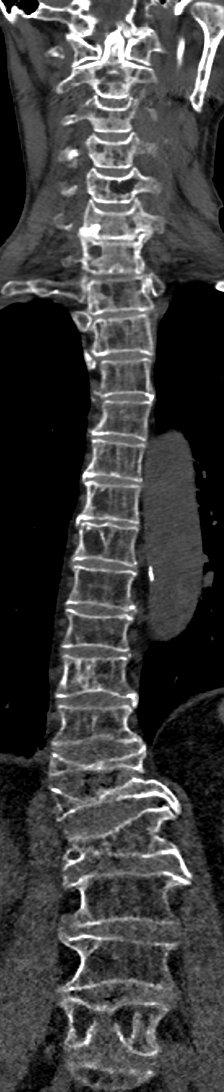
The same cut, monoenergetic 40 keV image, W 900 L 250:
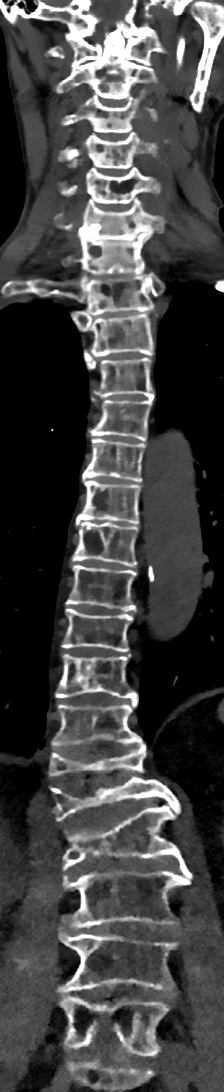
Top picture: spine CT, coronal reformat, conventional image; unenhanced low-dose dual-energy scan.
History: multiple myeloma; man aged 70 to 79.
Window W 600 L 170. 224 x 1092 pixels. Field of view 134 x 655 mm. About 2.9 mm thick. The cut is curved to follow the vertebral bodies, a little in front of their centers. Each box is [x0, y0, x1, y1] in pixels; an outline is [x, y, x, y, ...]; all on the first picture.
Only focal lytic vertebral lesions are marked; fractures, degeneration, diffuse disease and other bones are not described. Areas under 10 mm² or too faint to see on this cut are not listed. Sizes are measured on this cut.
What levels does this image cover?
Vertebrae in view: C1 to L5.
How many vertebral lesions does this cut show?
34 lytic lesions.
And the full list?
Lytic lesion, 5 by 3 mm, at [138, 43, 143, 49].
Lytic lesion, 19 by 14 mm, outline [105, 66, 110, 66, 110, 68, 106, 71, 109, 74, 116, 75, 121, 72, 124, 82, 107, 81, 106, 85, 109, 87, 109, 89, 107, 91, 100, 91, 99, 84, 103, 82, 105, 78, 97, 77, 95, 75, 95, 72].
Lytic lesion, 8 by 5 mm, seen as 2 separate areas, of which the first was measured, [96, 108, 107, 117] and [120, 108, 130, 118].
Lytic lesion, 6 by 5 mm, at [95, 144, 103, 151].
Lytic lesion, 17 by 10 mm, at [112, 144, 135, 163].
Lytic lesion, 10 by 5 mm, at [96, 181, 105, 194].
Lytic lesion, 18 by 9 mm, at [109, 179, 137, 193].
Lytic lesion, 8 by 4 mm, at [126, 217, 135, 227].
Lytic lesion, 11 by 8 mm, at [87, 242, 101, 257].
Lytic lesion, 7 by 4 mm, at [88, 260, 96, 269].
Lytic lesion, 5 by 4 mm, at [99, 301, 105, 308].
Lytic lesion, 16 by 13 mm, outline [120, 282, 124, 283, 125, 286, 122, 290, 118, 302, 114, 303, 112, 296, 104, 294, 101, 291, 100, 287, 102, 285, 107, 285, 111, 288, 115, 284].
Lytic lesion, 7 by 4 mm, at [140, 294, 148, 303].
Lytic lesion, 14 by 10 mm, at [108, 325, 124, 347].
Lytic lesion, 11 by 6 mm, at [105, 366, 115, 382].
Lytic lesion, 16 by 6 mm, at [136, 364, 145, 390].
Lytic lesion, 14 by 9 mm, seen as 3 separate areas, of which the first was measured, [106, 412, 127, 430], [126, 405, 145, 417] and [131, 422, 138, 431].
Lytic lesion, 7 by 4 mm, seen as 2 separate areas, of which the first was measured, [110, 446, 116, 457] and [127, 448, 131, 462].
Lytic lesion, 15 by 9 mm, at [92, 489, 107, 511].
Lytic lesion, 17 by 11 mm, seen as 2 separate areas, of which the first was measured, [83, 531, 103, 554] and [110, 532, 124, 559].
Lytic lesion, 19 by 12 mm, seen as 2 separate areas, of which the first was measured, [79, 570, 99, 599] and [113, 579, 125, 604].
Lytic lesion, 22 by 9 mm, seen as 2 separate areas, of which the first was measured, [84, 629, 120, 645] and [71, 616, 83, 642].
Lytic lesion, 10 by 4 mm, seen as 2 separate areas, of which the first was measured, [68, 663, 75, 679] and [68, 686, 80, 692].
Lytic lesion, 18 by 13 mm, seen as 2 separate areas, of which the first was measured, [99, 670, 127, 694] and [96, 662, 110, 672].
Lytic lesion, 16 by 10 mm, at [95, 713, 120, 730].
Lytic lesion, 5 by 4 mm, at [58, 763, 65, 769].
Lytic lesion, 8 by 5 mm, at [55, 795, 65, 803].
Lytic lesion, 6 by 4 mm, at [69, 852, 78, 858].
Lytic lesion, 6 by 4 mm, at [91, 841, 99, 847].
Lytic lesion, 11 by 8 mm, seen as 4 separate areas, of which the first was measured, [131, 816, 148, 830], [113, 834, 125, 848], [142, 833, 148, 845] and [136, 842, 141, 851].
Lytic lesion, 50 by 24 mm, outline [156, 878, 162, 879, 164, 883, 159, 889, 156, 889, 154, 884, 151, 885, 152, 890, 158, 893, 160, 905, 165, 913, 161, 916, 127, 914, 100, 917, 94, 909, 104, 906, 91, 905, 90, 898, 86, 895, 87, 889, 94, 883, 102, 889, 107, 881, 109, 899, 99, 900, 105, 902, 106, 906, 121, 907, 125, 904, 124, 897, 117, 895, 121, 888, 136, 886, 119, 885, 118, 882, 140, 879, 153, 882].
Lytic lesion, 23 by 17 mm, at [86, 942, 114, 979].
Lytic lesion, 20 by 16 mm, seen as 3 separate areas, of which the first was measured, [73, 1005, 99, 1037], [110, 1006, 133, 1035] and [133, 1043, 139, 1048].
Lytic lesion, 8 by 4 mm, at [142, 1013, 148, 1025].